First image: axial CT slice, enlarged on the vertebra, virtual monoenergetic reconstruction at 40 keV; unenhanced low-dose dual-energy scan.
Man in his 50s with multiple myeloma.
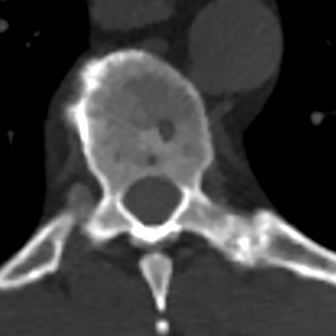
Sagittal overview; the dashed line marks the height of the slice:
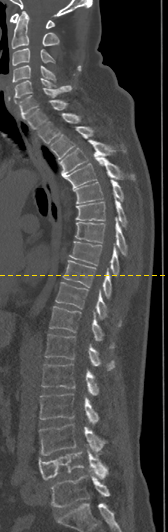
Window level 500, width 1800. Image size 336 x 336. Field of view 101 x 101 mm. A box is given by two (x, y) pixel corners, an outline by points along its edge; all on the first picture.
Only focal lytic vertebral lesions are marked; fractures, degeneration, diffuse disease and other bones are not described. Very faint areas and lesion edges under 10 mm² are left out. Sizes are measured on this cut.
Levels in the slice: T8 and T9.
Vertebra: (71, 49)-(255, 266).
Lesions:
Focal osteolytic lesion, 7 by 5 mm, at (156, 118)-(174, 139).
Total: one focal osteolytic lesion.